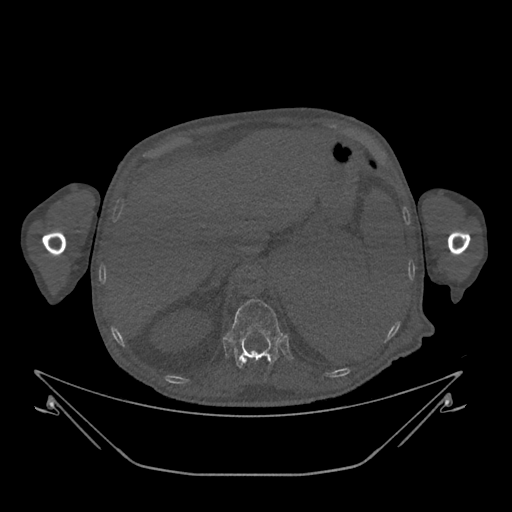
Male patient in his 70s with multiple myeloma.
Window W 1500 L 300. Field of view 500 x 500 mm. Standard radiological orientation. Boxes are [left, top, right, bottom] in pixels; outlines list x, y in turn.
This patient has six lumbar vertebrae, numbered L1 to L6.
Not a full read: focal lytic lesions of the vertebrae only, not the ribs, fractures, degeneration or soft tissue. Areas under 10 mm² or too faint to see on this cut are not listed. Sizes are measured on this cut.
Axial CT slice of the trunk, conventional image; low-dose, no contrast.
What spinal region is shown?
Thoracic spine.
Vertebra: [227, 299, 281, 367].
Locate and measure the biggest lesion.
Focal lytic lesion, 16 by 9 mm, seen as 2 separate areas, of which the first was measured, [246, 303, 260, 312] and [259, 308, 264, 320].
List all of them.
- Focal lytic lesion, 11 by 5 mm, at [236, 342, 242, 351].
- Focal lytic lesion, 16 by 9 mm, seen as 2 separate areas, of which the first was measured, [246, 303, 260, 312] and [259, 308, 264, 320].